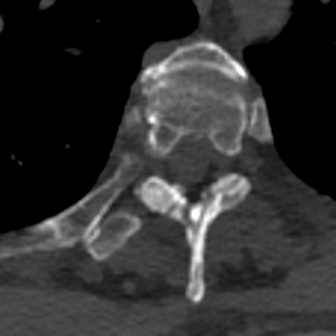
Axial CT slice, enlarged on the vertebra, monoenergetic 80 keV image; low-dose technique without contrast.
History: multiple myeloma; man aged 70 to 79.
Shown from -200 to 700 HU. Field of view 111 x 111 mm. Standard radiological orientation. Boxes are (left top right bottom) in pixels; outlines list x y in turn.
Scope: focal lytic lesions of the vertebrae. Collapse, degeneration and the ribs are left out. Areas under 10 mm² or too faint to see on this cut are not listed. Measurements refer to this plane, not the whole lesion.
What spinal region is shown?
The slice lies in the thoracic spine.
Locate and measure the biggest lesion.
6 x 5 mm osteolytic lesion, at (156 126 172 142).